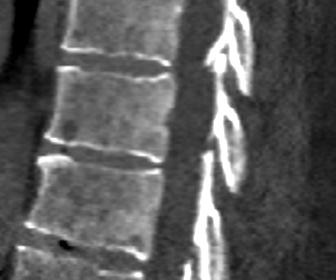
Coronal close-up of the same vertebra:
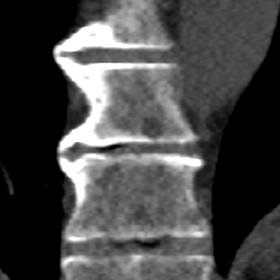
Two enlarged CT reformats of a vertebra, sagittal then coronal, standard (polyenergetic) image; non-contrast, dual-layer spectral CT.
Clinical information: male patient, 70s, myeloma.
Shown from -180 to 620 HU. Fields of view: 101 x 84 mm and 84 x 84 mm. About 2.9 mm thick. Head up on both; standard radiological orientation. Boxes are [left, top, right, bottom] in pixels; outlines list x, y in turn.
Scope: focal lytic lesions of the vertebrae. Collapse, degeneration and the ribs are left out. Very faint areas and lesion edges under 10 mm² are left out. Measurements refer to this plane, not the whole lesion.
Region: thoracic spine.
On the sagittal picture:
6 by 5 mm osteolytic lesion, at [61, 120, 76, 140].
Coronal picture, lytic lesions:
- 7 by 6 mm osteolytic lesion, at [141, 117, 163, 136].
- 5 by 4 mm osteolytic lesion, at [132, 206, 147, 220].
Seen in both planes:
The lesion at [61, 120, 76, 140] (sagittal) is the one at [141, 117, 163, 136] (coronal): 5 mm front to back, 7 mm side to side, 6 mm tall.